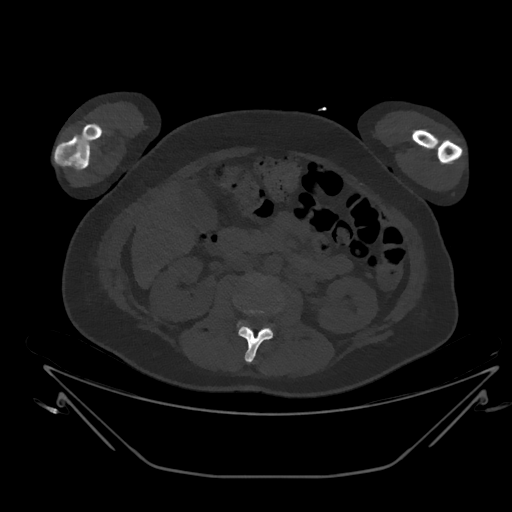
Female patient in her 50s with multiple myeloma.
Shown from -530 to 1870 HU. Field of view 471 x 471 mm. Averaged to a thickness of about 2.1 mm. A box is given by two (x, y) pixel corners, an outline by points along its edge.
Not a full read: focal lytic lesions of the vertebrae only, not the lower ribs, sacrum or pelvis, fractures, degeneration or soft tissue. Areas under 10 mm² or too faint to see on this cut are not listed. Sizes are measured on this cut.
Transverse CT image of the body, 40 keV virtual monoenergetic image; low-dose technique without contrast.
The slice lies in the lumbar spine.
Vertebra: (238, 327)-(272, 361).
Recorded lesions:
No lytic lesion was outlined on this cut.